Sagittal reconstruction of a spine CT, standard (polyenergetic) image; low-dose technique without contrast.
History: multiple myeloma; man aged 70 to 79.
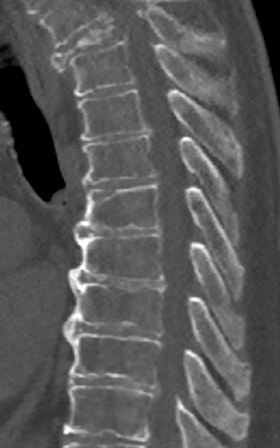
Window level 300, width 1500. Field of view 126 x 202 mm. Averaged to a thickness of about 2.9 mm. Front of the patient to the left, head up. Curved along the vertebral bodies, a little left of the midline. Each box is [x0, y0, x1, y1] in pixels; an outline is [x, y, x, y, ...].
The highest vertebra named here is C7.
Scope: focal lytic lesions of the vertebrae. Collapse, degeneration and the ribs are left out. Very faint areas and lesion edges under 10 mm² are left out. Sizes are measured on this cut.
Vertebrae in view: C7 to T11.
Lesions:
[{"label": "lytic lesion", "size": "1.3 x 0.6 cm", "location": "in 2 parts (size of the first), [90, 288, 104, 315] and [120, 297, 128, 312]", "density": "attenuation near 20 HU"},
{"label": "lytic lesion", "size": "1.4 x 0.8 cm", "location": "[81, 338, 99, 364]", "density": "attenuation near 20 HU"}]